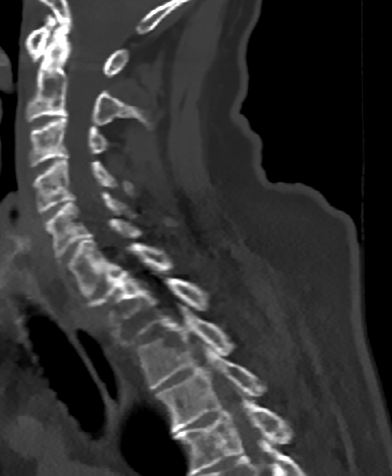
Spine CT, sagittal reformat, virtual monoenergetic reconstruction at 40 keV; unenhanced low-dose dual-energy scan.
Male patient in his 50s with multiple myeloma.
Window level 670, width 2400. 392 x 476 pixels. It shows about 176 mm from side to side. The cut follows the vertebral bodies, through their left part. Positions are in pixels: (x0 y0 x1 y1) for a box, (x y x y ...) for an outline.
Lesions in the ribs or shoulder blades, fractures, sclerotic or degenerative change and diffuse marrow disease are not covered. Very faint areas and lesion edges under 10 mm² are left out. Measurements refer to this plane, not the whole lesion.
The image shows C1 to T5.
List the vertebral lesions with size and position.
[{"label": "lytic lesion", "size": "10 x 8 mm", "location": "(43 79 61 96)"},
{"label": "lytic lesion", "size": "6 x 3 mm", "location": "in 2 parts (size of the first), (55 220 62 231) and (59 235 69 247)"},
{"label": "lytic lesion", "size": "48 x 27 mm", "location": "in 4 parts (size of the first), outline (125 299 143 300 136 301 134 306 121 314 110 310 108 315 101 319 115 343 123 348 128 348 135 342 140 343 144 331 154 324 159 324 166 333 179 335 180 341 186 348 177 353 173 347 164 347 164 337 158 335 146 343 131 346 139 357 145 376 144 381 141 381 140 370 134 365 133 360 123 349 110 343 103 330 88 314 88 309 92 307 101 304 115 305), outline (159 302 166 302 168 305 161 306 159 311 154 314 155 318 145 322 129 339 125 339 120 335 122 332 121 321 128 320 138 311 156 308), outline (81 263 85 263 87 265 85 269 93 275 105 277 106 287 102 297 92 299 92 294 98 285 95 282 84 281 84 276 79 273 78 268) and (125 268 158 293)"},
{"label": "lytic lesion", "size": "10 x 8 mm", "location": "(195 436 214 456)"},
{"label": "lytic lesion", "size": "partly shown", "location": "(224 468 254 475)"}]